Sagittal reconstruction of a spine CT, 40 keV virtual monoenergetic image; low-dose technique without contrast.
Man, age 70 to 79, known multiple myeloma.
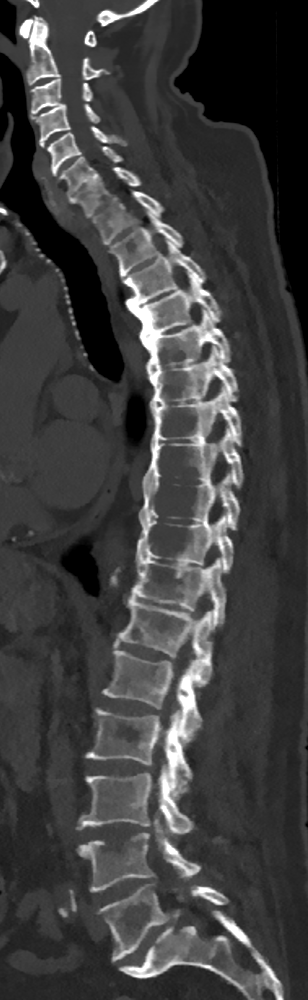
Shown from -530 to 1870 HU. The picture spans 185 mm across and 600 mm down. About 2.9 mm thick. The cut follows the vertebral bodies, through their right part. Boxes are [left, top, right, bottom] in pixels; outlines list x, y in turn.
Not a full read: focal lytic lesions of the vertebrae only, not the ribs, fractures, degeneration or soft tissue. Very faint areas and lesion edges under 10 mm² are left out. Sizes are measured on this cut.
Levels shown: C1 to L5.
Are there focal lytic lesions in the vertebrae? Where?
- 6 x 3 mm lytic lesion, in 2 parts (size of the first), [35, 52, 40, 60] and [46, 63, 50, 70].
- 5 x 4 mm lytic lesion, at [99, 195, 106, 201].
- 8 x 6 mm lytic lesion, at [126, 239, 136, 252].
- 17 x 10 mm lytic lesion, outline [164, 347, 170, 351, 182, 350, 185, 353, 185, 358, 180, 361, 173, 361, 170, 357, 167, 359, 167, 363, 163, 364, 160, 361, 158, 354].
- 13 x 10 mm lytic lesion, at [162, 381, 183, 398].
- 24 x 18 mm lytic lesion, outline [172, 408, 189, 409, 187, 412, 196, 417, 193, 429, 182, 437, 162, 436, 162, 423, 165, 413].
- 28 x 20 mm lytic lesion, outline [164, 446, 185, 447, 187, 464, 196, 468, 198, 476, 192, 479, 183, 479, 176, 476, 173, 479, 160, 479, 161, 474, 158, 459, 160, 457, 160, 450].
- 28 x 20 mm lytic lesion, outline [161, 484, 186, 485, 195, 488, 195, 500, 190, 507, 193, 515, 189, 517, 159, 515, 155, 511, 153, 497].
- 26 x 19 mm lytic lesion, outline [154, 525, 186, 528, 187, 534, 183, 551, 173, 556, 162, 556, 156, 552, 152, 552, 150, 550, 152, 544, 149, 542, 149, 532].
- 22 x 11 mm lytic lesion, outline [150, 565, 168, 567, 173, 569, 174, 574, 172, 577, 181, 579, 181, 583, 172, 584, 158, 583, 153, 581, 149, 577, 152, 574].
- 11 x 6 mm lytic lesion, at [131, 627, 142, 642].
- 12 x 8 mm lytic lesion, at [155, 614, 172, 632].
- 16 x 10 mm lytic lesion, outline [118, 722, 124, 723, 127, 726, 131, 726, 134, 730, 137, 731, 138, 737, 136, 740, 128, 742, 124, 736, 121, 739, 116, 736, 115, 734, 118, 729].
- 13 x 5 mm lytic lesion, at [100, 845, 120, 852].
- 22 x 15 mm lytic lesion, outline [141, 902, 151, 908, 149, 912, 149, 920, 146, 921, 140, 929, 132, 927, 131, 930, 133, 934, 128, 934, 126, 924, 120, 919, 124, 915, 129, 905, 139, 905].